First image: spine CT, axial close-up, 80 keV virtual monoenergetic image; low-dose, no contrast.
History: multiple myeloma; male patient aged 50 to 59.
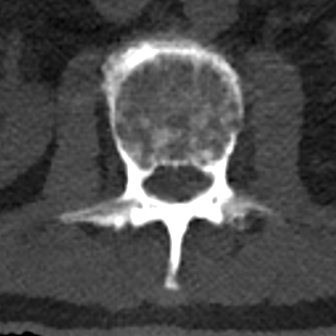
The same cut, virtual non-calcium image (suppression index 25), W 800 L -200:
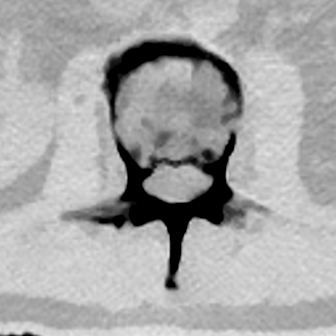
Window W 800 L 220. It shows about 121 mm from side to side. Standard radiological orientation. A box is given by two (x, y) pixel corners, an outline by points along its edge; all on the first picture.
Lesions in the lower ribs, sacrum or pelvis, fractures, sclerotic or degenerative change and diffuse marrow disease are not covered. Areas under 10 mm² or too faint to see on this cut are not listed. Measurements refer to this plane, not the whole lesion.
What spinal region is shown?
Lumbar spine.
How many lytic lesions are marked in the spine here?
Three focal osteolytic lesions.
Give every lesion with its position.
- Focal osteolytic lesion, 41 x 20 mm, seen as 3 separate areas, of which the first was measured, outline (174, 60) (193, 66) (190, 85) (187, 88) (176, 85) (172, 76) (163, 78) (156, 85) (155, 101) (164, 106) (164, 111) (138, 116) (140, 126) (151, 136) (153, 148) (146, 155) (143, 165) (141, 143) (134, 141) (130, 145) (126, 142) (123, 145) (116, 124) (125, 119) (123, 111) (131, 107) (131, 92) (135, 88) (131, 77) (138, 75) (146, 65) (153, 70) (164, 71), outline (211, 116) (219, 116) (223, 125) (234, 119) (238, 122) (228, 135) (230, 140) (223, 145) (225, 150) (218, 157) (210, 146) (202, 149) (198, 147) (200, 132) (206, 130) (208, 139) (215, 137) (215, 132) (211, 128) (207, 128) and outline (205, 66) (219, 76) (220, 82) (224, 84) (226, 89) (224, 99) (216, 106) (213, 104) (212, 92) (209, 89) (202, 90) (199, 84) (199, 75).
- Focal osteolytic lesion, 8 x 6 mm, at (168, 113)-(188, 128).
- Focal osteolytic lesion, 8 x 6 mm, at (168, 142)-(188, 157).